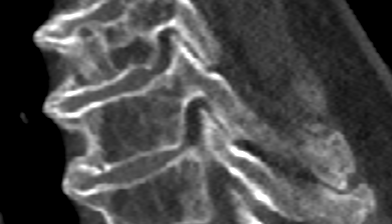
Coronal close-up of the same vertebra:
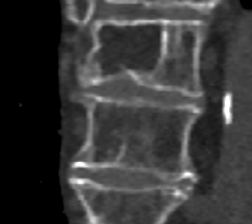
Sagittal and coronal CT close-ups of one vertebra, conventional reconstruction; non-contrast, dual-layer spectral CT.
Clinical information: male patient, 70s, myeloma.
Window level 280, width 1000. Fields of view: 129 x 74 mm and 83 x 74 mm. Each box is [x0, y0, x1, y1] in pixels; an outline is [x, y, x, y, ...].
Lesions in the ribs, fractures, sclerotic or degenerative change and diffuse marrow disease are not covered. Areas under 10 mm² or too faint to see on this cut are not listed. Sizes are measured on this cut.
Thoracic spine.
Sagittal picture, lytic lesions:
Lytic lesion, 13 x 8 mm, in 2 parts (size of the first), [111, 39, 150, 68] and [107, 29, 118, 41]. 20 x 13 mm lytic lesion, at [98, 104, 139, 161]. Lytic lesion, 15 x 8 mm, outline [120, 189, 127, 191, 129, 197, 127, 204, 132, 205, 137, 212, 140, 210, 137, 202, 140, 197, 149, 198, 156, 208, 154, 214, 146, 215, 139, 211, 136, 215, 131, 215, 128, 213, 127, 205, 123, 205, 119, 212, 114, 210, 113, 196]. 11 x 7 mm lytic lesion, at [159, 186, 180, 215].
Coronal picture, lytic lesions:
24 x 16 mm lytic lesion, in 3 parts (size of the first), outline [103, 26, 120, 29, 159, 26, 160, 54, 154, 67, 150, 70, 123, 67, 114, 74, 102, 73, 101, 66, 96, 62, 96, 54, 102, 46, 99, 32], [182, 31, 192, 62] and [164, 60, 175, 74]. 18 x 10 mm lytic lesion, in 2 parts (size of the first), [93, 106, 123, 161] and [155, 113, 181, 162]. Lytic lesion, partly shown, in 2 parts, [111, 200, 153, 223] and [95, 194, 104, 210].